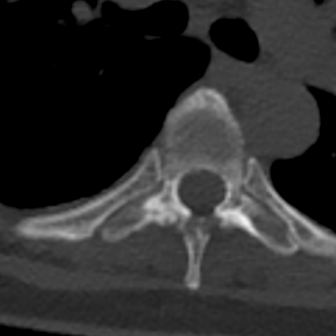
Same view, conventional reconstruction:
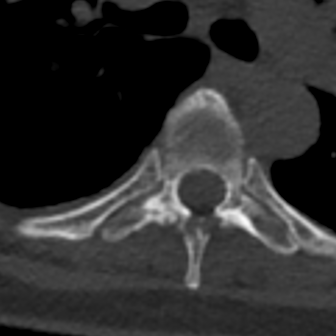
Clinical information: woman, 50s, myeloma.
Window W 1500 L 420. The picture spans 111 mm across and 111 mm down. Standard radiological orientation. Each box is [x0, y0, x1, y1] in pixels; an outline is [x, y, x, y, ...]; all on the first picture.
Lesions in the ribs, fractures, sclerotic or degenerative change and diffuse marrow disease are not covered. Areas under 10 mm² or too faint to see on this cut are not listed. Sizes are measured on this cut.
Top picture: transverse CT image centered on the spine, monoenergetic 80 keV image; low-dose, no contrast.
The slice lies in the thoracic spine.
The slice cuts parts of T5 and T6.
Vertebra: [102, 153, 296, 255].
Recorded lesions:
No lytic lesion is recorded on this cut.